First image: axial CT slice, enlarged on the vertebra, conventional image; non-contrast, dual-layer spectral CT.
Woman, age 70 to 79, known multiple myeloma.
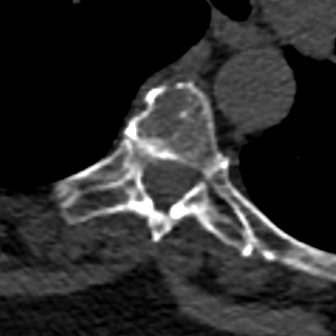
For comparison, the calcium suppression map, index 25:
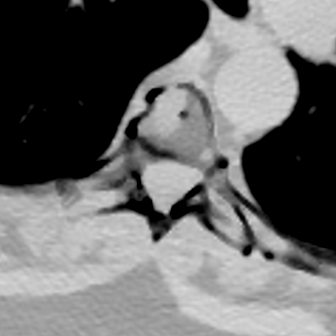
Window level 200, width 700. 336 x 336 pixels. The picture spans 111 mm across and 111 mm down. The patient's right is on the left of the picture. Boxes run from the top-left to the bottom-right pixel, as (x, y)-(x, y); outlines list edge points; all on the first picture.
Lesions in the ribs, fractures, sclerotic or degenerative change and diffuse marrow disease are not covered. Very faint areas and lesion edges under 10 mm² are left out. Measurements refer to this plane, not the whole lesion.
The slice lies in the thoracic spine.
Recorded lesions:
20 x 12 mm osteolytic lesion, at (138, 89)-(188, 136).
In all, one osteolytic lesion on this image.